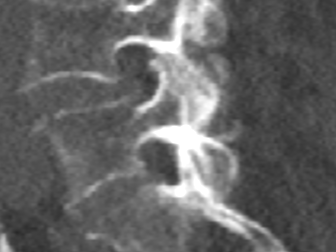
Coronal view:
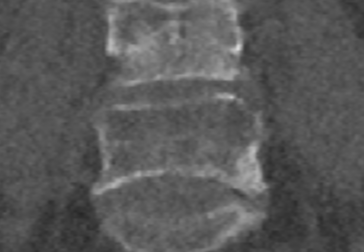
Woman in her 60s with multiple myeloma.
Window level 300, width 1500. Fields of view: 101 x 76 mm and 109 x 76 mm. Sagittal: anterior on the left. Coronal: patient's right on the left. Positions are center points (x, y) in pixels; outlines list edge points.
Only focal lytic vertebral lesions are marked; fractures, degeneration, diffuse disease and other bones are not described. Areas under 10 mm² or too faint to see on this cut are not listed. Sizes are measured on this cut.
Two enlarged CT reformats of a vertebra, sagittal then coronal, conventional image; low-dose, no contrast.
Lumbar spine.
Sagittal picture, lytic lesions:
- 12 by 8 mm lytic lesion, outline (98, 141) (120, 142) (123, 145) (123, 159) (118, 161) (116, 166) (92, 166) (89, 163) (95, 153) (95, 143).
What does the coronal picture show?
- 10 by 7 mm lytic lesion, outline (131, 144) (140, 145) (143, 150) (137, 153) (136, 161) (129, 169) (122, 169) (112, 162) (114, 152) (119, 147).
- 13 by 8 mm lytic lesion, outline (232, 105) (252, 119) (242, 132) (241, 141) (246, 143) (245, 145) (230, 145) (224, 136) (227, 132) (224, 126) (226, 116).
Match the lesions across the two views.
The lesion at center (106, 153) (sagittal) is the one at center (127, 156) (coronal): 10 mm front to back, 9 mm side to side, 8 mm tall.